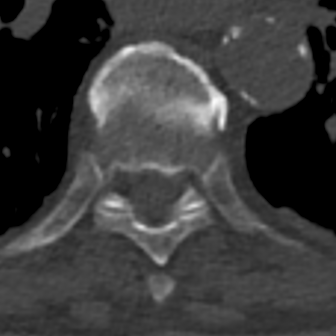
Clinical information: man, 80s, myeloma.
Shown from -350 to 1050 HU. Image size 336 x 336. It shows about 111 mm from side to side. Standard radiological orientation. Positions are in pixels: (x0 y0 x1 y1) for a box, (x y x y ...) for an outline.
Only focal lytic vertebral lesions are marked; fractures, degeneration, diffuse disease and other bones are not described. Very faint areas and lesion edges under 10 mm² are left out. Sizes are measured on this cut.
Axial CT slice, enlarged on the vertebra, conventional image; non-contrast, dual-layer spectral CT.
Region: thoracic spine.
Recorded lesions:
No focal lytic lesion is marked on this image.